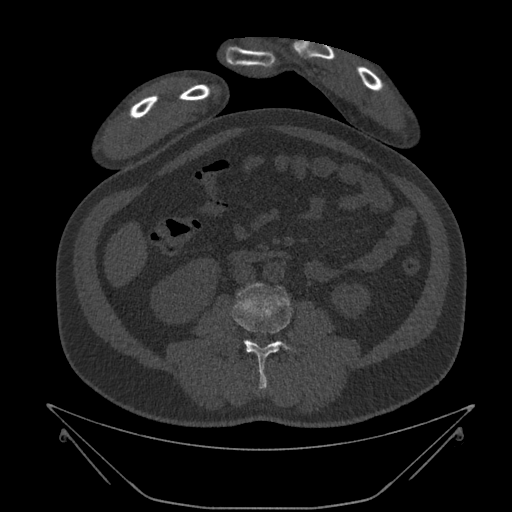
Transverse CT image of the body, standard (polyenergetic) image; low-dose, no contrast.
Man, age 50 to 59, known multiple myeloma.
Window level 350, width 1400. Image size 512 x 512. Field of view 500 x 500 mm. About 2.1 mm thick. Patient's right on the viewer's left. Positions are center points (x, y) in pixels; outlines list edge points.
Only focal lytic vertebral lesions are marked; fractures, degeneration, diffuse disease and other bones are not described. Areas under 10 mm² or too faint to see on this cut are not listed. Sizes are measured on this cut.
Lumbar spine.
This is L3.
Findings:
No lytic lesion was outlined on this cut.